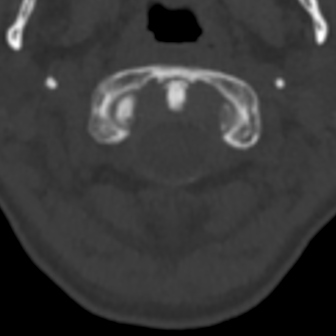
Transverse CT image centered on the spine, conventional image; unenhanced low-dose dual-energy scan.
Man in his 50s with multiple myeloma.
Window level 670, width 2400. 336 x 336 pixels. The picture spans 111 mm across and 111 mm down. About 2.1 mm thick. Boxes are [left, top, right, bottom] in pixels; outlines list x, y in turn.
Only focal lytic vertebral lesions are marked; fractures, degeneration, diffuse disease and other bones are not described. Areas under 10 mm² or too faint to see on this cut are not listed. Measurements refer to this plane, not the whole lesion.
Levels in the slice: C1 and C2.
The vertebra's cross-section is at [89, 64, 262, 149].
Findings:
No focal lytic lesion is marked on this image.